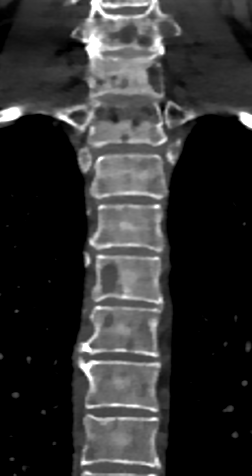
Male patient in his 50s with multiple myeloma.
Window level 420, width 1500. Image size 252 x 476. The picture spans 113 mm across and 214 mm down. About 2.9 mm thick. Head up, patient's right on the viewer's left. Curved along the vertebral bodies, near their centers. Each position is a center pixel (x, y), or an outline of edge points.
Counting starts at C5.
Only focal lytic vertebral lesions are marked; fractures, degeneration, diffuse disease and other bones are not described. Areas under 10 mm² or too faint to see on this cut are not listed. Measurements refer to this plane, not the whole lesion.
Coronal CT reformat of the spine, 40 keV virtual monoenergetic image; low-dose technique without contrast.
The image shows C5 to T8.
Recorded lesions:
20 x 9 mm focal osteolytic lesion, outline (127, 25) (134, 25) (136, 27) (137, 35) (148, 35) (151, 37) (151, 44) (141, 45) (135, 36) (127, 43) (120, 41) (118, 38) (110, 37) (110, 33) (117, 32).
6 x 3 mm focal osteolytic lesion, at center (99, 80).
13 x 6 mm focal osteolytic lesion, at center (153, 78).
5 x 3 mm focal osteolytic lesion, at center (113, 117).
6 x 4 mm focal osteolytic lesion, in 2 parts (size of the first), center (136, 122) and center (147, 111).
5 x 3 mm focal osteolytic lesion, at center (103, 186).
6 x 4 mm focal osteolytic lesion, at center (152, 184).
8 x 6 mm focal osteolytic lesion, at center (104, 236).
7 x 3 mm focal osteolytic lesion, at center (150, 228).
13 x 8 mm focal osteolytic lesion, at center (108, 278).
6 x 4 mm focal osteolytic lesion, at center (108, 320).
6 x 3 mm focal osteolytic lesion, at center (129, 344).
14 x 5 mm focal osteolytic lesion, at center (145, 335).
6 x 2 mm focal osteolytic lesion, at center (143, 389).
8 x 5 mm focal osteolytic lesion, at center (93, 450).